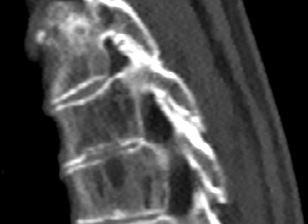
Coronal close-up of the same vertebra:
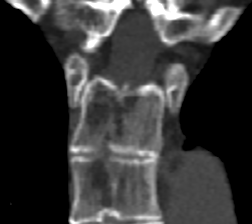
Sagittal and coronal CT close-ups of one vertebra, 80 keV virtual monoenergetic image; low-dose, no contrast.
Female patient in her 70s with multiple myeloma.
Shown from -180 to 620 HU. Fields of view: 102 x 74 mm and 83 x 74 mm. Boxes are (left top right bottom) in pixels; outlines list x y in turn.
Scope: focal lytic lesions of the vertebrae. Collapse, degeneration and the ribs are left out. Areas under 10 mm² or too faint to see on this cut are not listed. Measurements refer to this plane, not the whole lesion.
Thoracic spine.
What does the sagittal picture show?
- Osteolytic lesion, 12 x 7 mm, at (63 58 87 89).
- Osteolytic lesion, 17 x 9 mm, at (106 82 132 133).
- Osteolytic lesion, 11 x 6 mm, seen as 2 separate areas, of which the first was measured, (106 156 125 188) and (93 171 102 194).
- Osteolytic lesion, 10 x 4 mm, at (141 176 152 206).
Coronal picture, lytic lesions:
Osteolytic lesion, 18 x 13 mm, outline (99 84 104 91 108 91 122 105 127 106 128 111 121 115 120 135 117 135 117 127 112 117 95 128 87 122 87 113).
Osteolytic lesion, 16 x 7 mm, seen as 2 separate areas, of which the first was measured, (87 158 111 206) and (119 178 126 198).
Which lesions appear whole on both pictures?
Sagittal (106 82 132 133) matches coronal (87 84 128 135); AP 9 mm, transverse 14 mm, craniocaudal 17 mm.